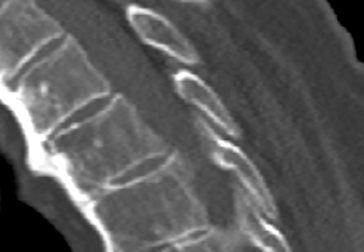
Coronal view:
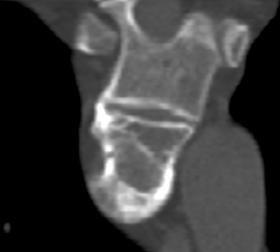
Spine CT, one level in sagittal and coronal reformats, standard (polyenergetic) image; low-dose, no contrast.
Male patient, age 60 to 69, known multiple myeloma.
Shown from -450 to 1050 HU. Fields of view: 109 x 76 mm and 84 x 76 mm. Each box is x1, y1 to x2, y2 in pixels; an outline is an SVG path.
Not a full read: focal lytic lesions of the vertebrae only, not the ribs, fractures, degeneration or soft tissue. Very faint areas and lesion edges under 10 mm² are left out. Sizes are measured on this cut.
The pictures show the thoracic spine.
Centered on T5. Also in view: T3, T4, T6 and T7.
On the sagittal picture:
11 x 8 mm lytic lesion, at x1=58 y1=127 x2=92 y2=154; mean about 50 HU.
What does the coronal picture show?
- 12 x 6 mm lytic lesion, at x1=178 y1=65 x2=198 y2=102; mean about 70 HU.
- 16 x 8 mm lytic lesion, outline M134 124L176 131L182 136L174 139L168 148L157 153L141 140L138 132L130 128Z; mean about 60 HU.
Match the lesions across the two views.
Sagittal x1=58 y1=127 x2=92 y2=154 matches coronal x1=130 y1=124 x2=182 y2=153; AP 10 mm, transverse 16 mm, craniocaudal 9 mm.